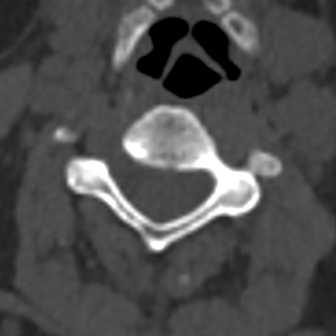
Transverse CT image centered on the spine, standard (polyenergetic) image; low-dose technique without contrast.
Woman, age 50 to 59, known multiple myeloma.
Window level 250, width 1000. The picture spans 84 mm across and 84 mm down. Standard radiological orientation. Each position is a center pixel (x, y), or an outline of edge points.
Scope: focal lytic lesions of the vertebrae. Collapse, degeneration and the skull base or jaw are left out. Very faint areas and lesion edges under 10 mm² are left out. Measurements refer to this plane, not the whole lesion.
Cervical spine.
Level: C3.
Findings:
No focal lytic lesion is marked on this image.